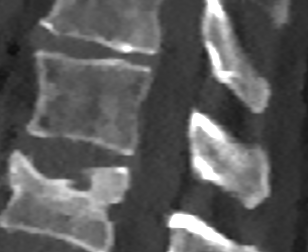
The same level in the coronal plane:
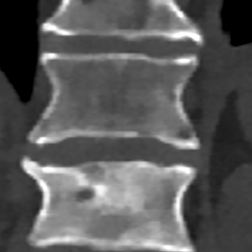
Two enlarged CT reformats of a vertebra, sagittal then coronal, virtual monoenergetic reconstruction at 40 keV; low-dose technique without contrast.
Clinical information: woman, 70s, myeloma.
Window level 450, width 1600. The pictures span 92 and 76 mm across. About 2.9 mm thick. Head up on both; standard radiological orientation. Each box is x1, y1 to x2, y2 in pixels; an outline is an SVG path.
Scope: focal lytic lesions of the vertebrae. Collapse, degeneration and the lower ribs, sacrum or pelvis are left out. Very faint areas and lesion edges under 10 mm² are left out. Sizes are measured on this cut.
Region: thoracic and lumbar spine.
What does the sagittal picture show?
7 by 4 mm focal osteolytic lesion, at x1=46 y1=59 x2=58 y2=80.
15 by 6 mm focal osteolytic lesion, outline M97 87L101 91L98 96V116L91 118L88 124L72 128V120L81 122L90 118L81 105L91 100L89 92Z.
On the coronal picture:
Partly shown focal osteolytic lesion, at x1=125 y1=0 x2=149 y2=28.
12 by 8 mm focal osteolytic lesion, at x1=98 y1=81 x2=129 y2=113.
5 by 3 mm focal osteolytic lesion, at x1=76 y1=189 x2=91 y2=200.
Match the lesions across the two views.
Sagittal x1=71 y1=87 x2=101 y2=128 matches coronal x1=98 y1=81 x2=129 y2=113; AP 9 mm, transverse 9 mm, craniocaudal 12 mm.